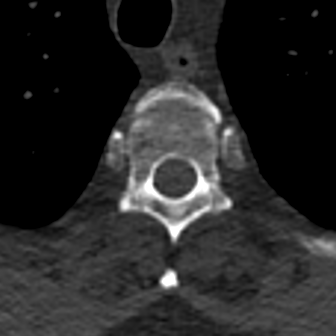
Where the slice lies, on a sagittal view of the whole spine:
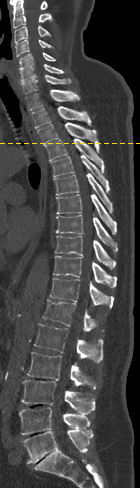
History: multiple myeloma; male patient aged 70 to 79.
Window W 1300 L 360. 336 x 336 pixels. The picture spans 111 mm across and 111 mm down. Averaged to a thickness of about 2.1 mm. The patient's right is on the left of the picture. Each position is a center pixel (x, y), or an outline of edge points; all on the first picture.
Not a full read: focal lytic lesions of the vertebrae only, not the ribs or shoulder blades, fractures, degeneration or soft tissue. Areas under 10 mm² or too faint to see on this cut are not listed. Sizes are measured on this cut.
First image: axial CT slice, enlarged on the vertebra, conventional reconstruction; low-dose, no contrast.
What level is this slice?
Levels in the slice: T3 and T4.
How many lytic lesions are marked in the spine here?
One focal osteolytic lesion.
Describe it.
6 x 4 mm focal osteolytic lesion, at center (142, 143).